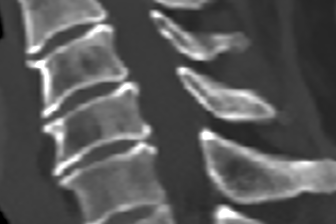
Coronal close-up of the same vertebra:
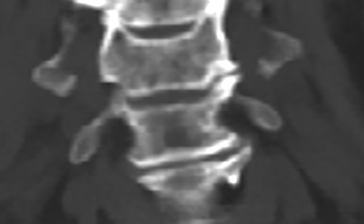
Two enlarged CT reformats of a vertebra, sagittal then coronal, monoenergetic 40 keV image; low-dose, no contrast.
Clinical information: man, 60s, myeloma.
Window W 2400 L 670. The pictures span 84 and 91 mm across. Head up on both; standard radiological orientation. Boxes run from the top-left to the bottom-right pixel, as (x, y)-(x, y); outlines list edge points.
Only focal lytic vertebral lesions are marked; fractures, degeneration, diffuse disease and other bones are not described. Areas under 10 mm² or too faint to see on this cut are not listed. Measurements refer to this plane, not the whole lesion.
Cervical and thoracic spine.
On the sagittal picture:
10 x 8 mm focal lytic lesion, outline (69, 118) (83, 118) (83, 126) (90, 134) (95, 134) (94, 127) (99, 126) (97, 137) (83, 146) (67, 148).
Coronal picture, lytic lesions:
10 x 7 mm focal lytic lesion, outline (167, 118) (177, 119) (186, 135) (196, 143) (192, 146) (166, 146) (164, 121).
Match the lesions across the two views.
The lesion at (66, 118)-(100, 148) (sagittal) is the one at (164, 118)-(196, 146) (coronal): 9 mm front to back, 8 mm side to side, 8 mm tall.